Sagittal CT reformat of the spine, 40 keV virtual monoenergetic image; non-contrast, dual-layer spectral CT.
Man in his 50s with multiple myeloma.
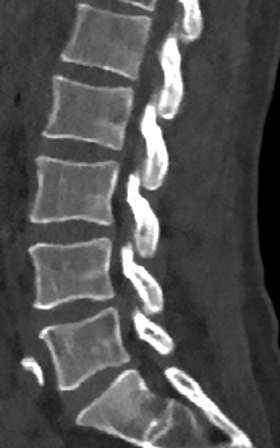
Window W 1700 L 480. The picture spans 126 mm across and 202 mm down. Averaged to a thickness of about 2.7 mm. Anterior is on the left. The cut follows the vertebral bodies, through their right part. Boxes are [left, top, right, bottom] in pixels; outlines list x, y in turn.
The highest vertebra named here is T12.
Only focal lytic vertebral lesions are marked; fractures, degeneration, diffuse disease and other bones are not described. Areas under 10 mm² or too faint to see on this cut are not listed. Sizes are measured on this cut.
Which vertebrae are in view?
The image shows T12 to L5.
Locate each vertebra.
T12: [121, 0, 202, 41]
L1: [61, 4, 183, 118]
L2: [43, 76, 167, 189]
L3: [31, 156, 157, 256]
L4: [29, 237, 163, 313]
L5: [40, 308, 173, 389]
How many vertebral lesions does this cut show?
One focal osteolytic lesion.
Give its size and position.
- Focal osteolytic lesion, partly visible, at [134, 0, 151, 5].